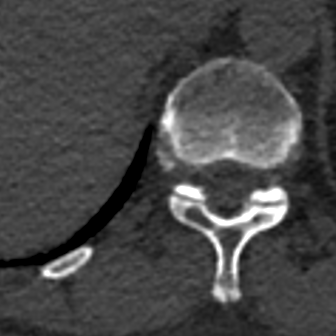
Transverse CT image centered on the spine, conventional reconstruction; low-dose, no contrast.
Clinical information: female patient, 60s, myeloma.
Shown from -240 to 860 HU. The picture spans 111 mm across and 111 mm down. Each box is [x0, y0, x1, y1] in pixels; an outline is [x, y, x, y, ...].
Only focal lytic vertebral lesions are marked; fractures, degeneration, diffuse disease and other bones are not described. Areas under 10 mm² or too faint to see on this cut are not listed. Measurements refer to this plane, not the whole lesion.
The slice lies in the thoracic spine.
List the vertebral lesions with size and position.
No lytic lesion is recorded on this cut.